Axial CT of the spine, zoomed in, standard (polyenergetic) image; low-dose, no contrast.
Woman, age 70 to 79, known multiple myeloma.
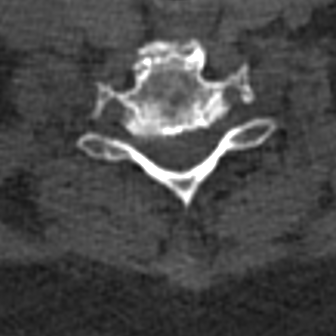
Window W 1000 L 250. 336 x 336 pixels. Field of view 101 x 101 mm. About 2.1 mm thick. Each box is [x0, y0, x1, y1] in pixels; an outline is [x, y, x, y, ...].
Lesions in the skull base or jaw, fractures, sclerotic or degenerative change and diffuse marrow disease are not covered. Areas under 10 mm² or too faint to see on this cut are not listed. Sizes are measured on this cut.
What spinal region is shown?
Region: cervical spine.
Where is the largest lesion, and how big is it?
- Focal osteolytic lesion, 0.5 x 0.3 cm, at [170, 95, 184, 106].